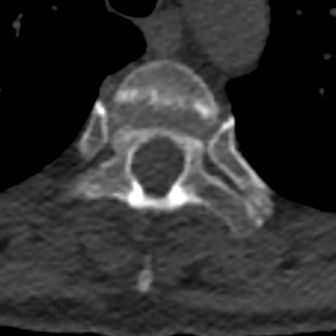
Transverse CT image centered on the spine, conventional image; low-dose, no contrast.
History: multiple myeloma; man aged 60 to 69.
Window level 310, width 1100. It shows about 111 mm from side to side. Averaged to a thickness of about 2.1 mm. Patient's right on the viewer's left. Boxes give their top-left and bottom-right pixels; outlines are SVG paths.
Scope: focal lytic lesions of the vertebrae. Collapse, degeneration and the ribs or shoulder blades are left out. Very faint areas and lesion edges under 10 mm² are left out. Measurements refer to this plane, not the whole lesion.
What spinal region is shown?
The slice lies in the thoracic spine.
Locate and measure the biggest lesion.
No lytic lesion is recorded on this cut.